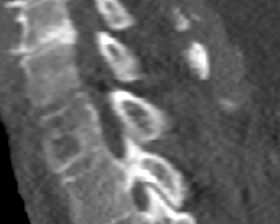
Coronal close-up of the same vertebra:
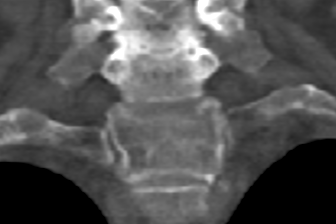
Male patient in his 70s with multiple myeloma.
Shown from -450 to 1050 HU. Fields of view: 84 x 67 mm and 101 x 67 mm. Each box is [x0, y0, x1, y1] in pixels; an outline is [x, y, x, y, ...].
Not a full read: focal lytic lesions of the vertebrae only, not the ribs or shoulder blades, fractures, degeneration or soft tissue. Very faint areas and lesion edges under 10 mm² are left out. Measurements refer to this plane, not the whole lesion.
Two enlarged CT reformats of a vertebra, sagittal then coronal, conventional reconstruction; non-contrast, dual-layer spectral CT.
The pictures show the cervical and thoracic spine.
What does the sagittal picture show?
[{"label": "focal osteolytic lesion", "size": "8 mm", "location": "[54, 136, 77, 157]"}]
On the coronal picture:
[{"label": "focal osteolytic lesion", "size": "7 mm", "location": "[127, 146, 145, 167]"}]
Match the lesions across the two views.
The lesion at [54, 136, 77, 157] (sagittal) is the one at [127, 146, 145, 167] (coronal): 7 mm front to back, 6 mm side to side, 6 mm tall.